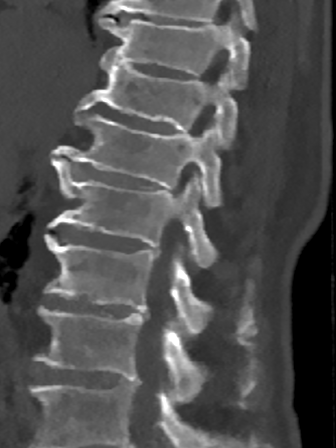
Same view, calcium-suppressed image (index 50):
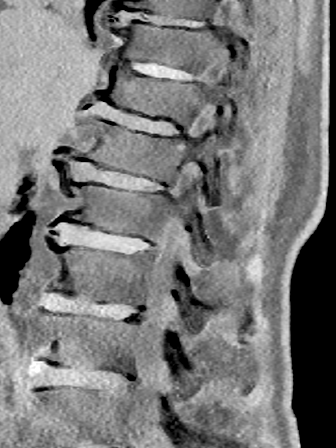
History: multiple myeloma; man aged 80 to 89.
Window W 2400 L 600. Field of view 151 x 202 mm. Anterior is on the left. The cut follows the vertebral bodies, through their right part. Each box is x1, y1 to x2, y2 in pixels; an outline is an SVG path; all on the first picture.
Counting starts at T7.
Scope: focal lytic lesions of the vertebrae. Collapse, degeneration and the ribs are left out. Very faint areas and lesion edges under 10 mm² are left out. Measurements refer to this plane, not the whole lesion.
First image: sagittal reconstruction of a spine CT, monoenergetic 40 keV image; non-contrast, dual-layer spectral CT.
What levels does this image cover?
The image shows T7 to L2.
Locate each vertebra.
T7: x1=107 y1=0 x2=256 y2=28; T8: x1=100 y1=15 x2=250 y2=88; T9: x1=79 y1=57 x2=237 y2=146; T10: x1=53 y1=116 x2=221 y2=206; T11: x1=50 y1=161 x2=215 y2=267; T12: x1=47 y1=236 x2=254 y2=335; L1: x1=36 y1=308 x2=256 y2=401; L2: x1=29 y1=386 x2=258 y2=447
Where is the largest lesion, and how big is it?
No focal lytic lesion is marked on this image.